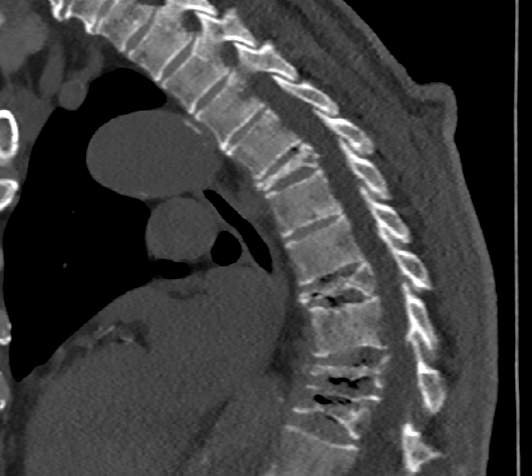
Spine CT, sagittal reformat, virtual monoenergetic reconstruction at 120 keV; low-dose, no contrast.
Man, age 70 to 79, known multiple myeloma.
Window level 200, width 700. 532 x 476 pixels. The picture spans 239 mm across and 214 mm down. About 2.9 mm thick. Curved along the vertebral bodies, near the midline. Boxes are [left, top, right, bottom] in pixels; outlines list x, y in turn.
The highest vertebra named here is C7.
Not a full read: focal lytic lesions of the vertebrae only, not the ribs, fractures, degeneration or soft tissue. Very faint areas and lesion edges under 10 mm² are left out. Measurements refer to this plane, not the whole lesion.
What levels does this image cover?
Levels shown: C7 to L1.
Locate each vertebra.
C7: [66, 0, 106, 27]
T1: [86, 0, 154, 50]
T2: [129, 0, 216, 79]
T3: [161, 10, 255, 112]
T4: [196, 44, 297, 149]
T5: [226, 76, 337, 179]
T6: [257, 113, 373, 189]
T7: [266, 143, 390, 235]
T8: [286, 189, 408, 284]
T9: [300, 234, 429, 302]
T10: [309, 285, 438, 355]
T11: [311, 332, 445, 413]
T12: [294, 385, 438, 472]
L1: [265, 426, 356, 475]
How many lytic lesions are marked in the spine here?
One lytic lesion.
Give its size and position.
7 mm lytic lesion, at [244, 157, 258, 165].